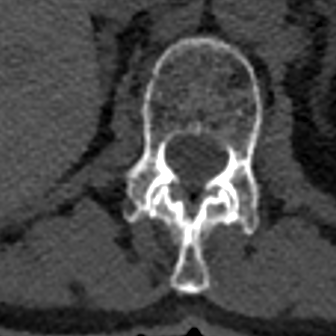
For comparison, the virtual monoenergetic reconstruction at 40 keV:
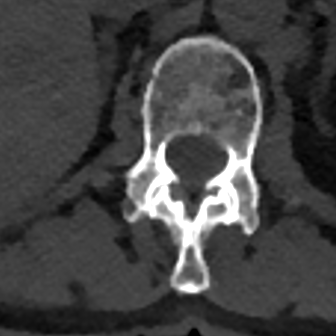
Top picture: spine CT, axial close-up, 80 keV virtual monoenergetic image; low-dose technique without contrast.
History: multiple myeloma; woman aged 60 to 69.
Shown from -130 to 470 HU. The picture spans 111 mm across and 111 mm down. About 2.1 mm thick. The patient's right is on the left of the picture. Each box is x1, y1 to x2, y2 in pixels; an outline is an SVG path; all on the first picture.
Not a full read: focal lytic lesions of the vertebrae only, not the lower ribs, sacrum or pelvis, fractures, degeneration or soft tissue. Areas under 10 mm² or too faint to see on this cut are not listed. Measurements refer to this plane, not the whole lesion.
Thoracic and lumbar spine.
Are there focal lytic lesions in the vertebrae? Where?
Lytic lesion, 10 mm, outline M156 102L167 107L175 105V108L164 114L160 126L153 125L155 113L150 107Z.
Lytic lesion, 15 mm, outline M226 53L231 54L246 69L250 79L245 88H234L223 97L215 92L212 84L220 74L229 76L233 71L230 64L224 60Z.